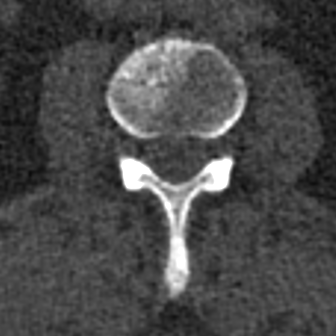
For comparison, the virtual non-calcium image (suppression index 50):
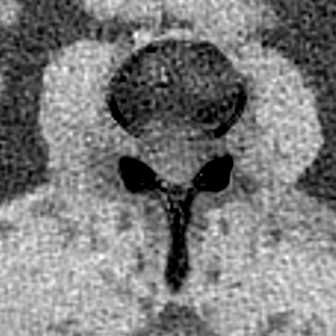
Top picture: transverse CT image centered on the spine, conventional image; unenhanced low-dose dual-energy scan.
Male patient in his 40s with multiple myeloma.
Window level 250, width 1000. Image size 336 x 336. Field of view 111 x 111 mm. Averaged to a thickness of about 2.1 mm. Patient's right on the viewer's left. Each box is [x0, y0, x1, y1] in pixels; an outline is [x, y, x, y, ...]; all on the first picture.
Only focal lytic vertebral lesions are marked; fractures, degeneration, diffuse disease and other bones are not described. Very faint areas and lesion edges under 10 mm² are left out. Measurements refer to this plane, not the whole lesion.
The slice lies in the lumbar spine.
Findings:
No lytic lesion was outlined on this cut.